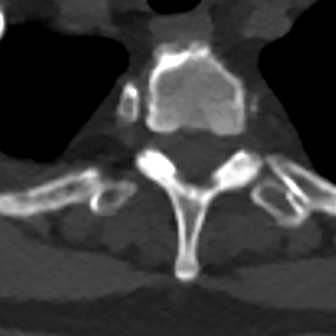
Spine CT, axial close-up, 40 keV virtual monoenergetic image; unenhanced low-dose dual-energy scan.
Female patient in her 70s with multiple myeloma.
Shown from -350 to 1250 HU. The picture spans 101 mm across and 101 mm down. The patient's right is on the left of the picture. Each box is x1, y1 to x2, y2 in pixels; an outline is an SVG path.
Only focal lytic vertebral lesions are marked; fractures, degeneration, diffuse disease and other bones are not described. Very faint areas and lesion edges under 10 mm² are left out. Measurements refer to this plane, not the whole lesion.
Region: thoracic spine.
Vertebra: x1=138 y1=47 x2=258 y2=280.
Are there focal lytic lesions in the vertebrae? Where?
No focal lytic lesion is marked on this image.